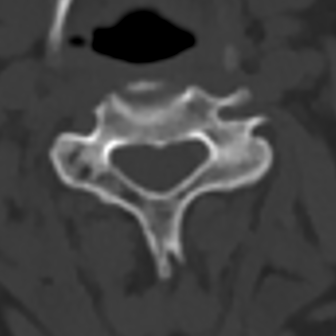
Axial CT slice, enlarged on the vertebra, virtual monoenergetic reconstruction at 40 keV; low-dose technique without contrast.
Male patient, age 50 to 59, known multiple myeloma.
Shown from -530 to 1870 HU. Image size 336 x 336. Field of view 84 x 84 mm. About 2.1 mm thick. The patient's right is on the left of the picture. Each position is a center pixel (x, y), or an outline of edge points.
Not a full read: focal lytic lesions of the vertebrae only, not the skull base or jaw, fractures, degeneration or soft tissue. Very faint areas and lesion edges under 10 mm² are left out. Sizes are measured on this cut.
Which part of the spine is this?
The slice lies in the cervical spine.
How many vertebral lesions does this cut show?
No lytic lesion was outlined on this cut.